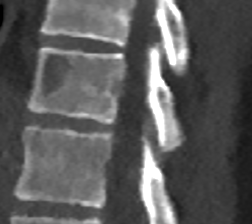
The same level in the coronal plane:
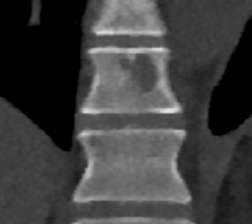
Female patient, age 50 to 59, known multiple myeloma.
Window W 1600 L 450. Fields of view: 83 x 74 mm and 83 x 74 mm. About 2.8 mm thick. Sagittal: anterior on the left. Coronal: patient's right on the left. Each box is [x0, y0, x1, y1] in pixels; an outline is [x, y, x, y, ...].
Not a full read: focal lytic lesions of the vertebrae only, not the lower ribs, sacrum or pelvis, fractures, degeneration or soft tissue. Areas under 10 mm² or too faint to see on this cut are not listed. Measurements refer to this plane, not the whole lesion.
Two enlarged CT reformats of a vertebra, sagittal then coronal, 40 keV virtual monoenergetic image; low-dose, no contrast.
Region: thoracic and lumbar spine.
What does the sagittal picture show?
Focal lytic lesion, 14 x 9 mm, at [42, 54, 71, 93].
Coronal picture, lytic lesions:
Focal lytic lesion, 14 x 10 mm, at [119, 53, 157, 91].
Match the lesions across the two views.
Sagittal [42, 54, 71, 93] matches coronal [119, 53, 157, 91]; AP 10 mm, transverse 13 mm, craniocaudal 13 mm.